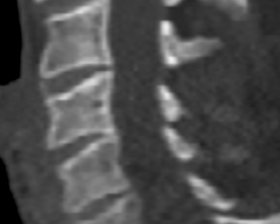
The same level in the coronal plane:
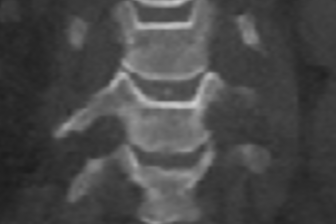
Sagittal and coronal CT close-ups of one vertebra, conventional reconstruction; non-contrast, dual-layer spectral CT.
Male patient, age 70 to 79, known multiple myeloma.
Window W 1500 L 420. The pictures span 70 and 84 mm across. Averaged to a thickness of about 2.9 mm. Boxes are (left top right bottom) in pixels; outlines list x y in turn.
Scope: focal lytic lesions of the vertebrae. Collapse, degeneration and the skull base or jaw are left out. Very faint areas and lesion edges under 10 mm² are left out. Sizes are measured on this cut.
The pictures show the cervical spine.
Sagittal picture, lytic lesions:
No lytic lesion was outlined on this cut.
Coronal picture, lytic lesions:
No lytic lesion was outlined on this cut.